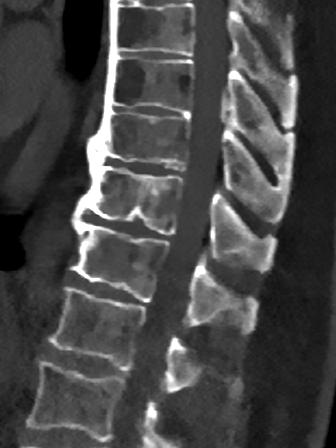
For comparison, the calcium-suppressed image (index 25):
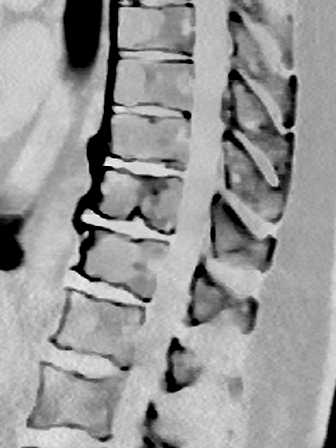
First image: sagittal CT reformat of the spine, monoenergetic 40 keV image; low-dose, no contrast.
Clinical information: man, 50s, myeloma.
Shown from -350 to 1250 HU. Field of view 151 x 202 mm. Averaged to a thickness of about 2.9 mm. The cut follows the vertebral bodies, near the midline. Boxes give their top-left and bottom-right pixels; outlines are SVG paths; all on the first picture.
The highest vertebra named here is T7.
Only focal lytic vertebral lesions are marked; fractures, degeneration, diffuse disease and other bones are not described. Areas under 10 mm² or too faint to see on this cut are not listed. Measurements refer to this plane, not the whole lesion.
Levels shown: T7 to L2.
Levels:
T7: x1=111 y1=0 x2=292 y2=67
T8: x1=110 y1=3 x2=297 y2=126
T9: x1=105 y1=52 x2=294 y2=182
T10: x1=90 y1=106 x2=288 y2=221
T11: x1=72 y1=142 x2=275 y2=270
T12: x1=71 y1=220 x2=258 y2=330
L1: x1=50 y1=288 x2=240 y2=392
L2: x1=26 y1=362 x2=177 y2=447
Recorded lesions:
Lytic lesion, 2.2 x 1.8 cm, outline M129 7H138L150 16L155 15L158 18V29L153 38L134 43L131 46H120L118 42L120 10Z. Lytic lesion, 1.1 x 0.3 cm, at x1=183 y1=11 x2=190 y2=34. Lytic lesion, 2.1 x 1.3 cm, at x1=115 y1=60 x2=145 y2=104. Lytic lesion, 0.8 x 0.5 cm, at x1=178 y1=75 x2=188 y2=92. 0.8 x 0.5 cm lytic lesion, at x1=174 y1=126 x2=186 y2=141. 0.8 x 0.3 cm lytic lesion, at x1=109 y1=174 x2=125 y2=180. 0.5 x 0.4 cm lytic lesion, in 2 parts (size of the first), x1=128 y1=251 x2=139 y2=260 and x1=149 y1=260 x2=157 y2=269. Lytic lesion, 1.0 x 0.9 cm, at x1=76 y1=311 x2=97 y2=330.
In all, eight lytic lesions on this image.